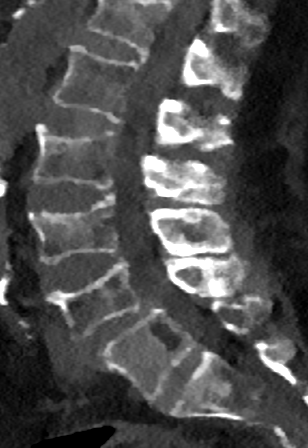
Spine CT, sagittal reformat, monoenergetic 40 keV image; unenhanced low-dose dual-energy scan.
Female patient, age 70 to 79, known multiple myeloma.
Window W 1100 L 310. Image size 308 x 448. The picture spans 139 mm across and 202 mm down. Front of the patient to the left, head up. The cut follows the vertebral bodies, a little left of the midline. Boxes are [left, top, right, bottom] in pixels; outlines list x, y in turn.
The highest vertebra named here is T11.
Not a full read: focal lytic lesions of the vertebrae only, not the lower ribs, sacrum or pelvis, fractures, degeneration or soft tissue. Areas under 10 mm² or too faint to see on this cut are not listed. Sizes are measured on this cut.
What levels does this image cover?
The image shows T11 to L5.
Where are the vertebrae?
T11: [210, 0, 265, 44]
T12: [90, 0, 241, 98]
L1: [53, 47, 230, 149]
L2: [34, 124, 222, 204]
L3: [29, 197, 230, 262]
L4: [47, 257, 245, 336]
L5: [105, 300, 257, 397]
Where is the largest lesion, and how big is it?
Focal lytic lesion, 1.5 x 0.8 cm, outline [156, 323, 165, 324, 168, 330, 178, 337, 179, 343, 175, 348, 167, 349, 167, 345, 152, 332, 150, 328].
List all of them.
Focal lytic lesion, 0.9 x 0.5 cm, at [183, 225, 202, 240].
Focal lytic lesion, 0.7 x 0.5 cm, at [107, 277, 121, 288].
Focal lytic lesion, 1.5 x 0.8 cm, outline [156, 323, 165, 324, 168, 330, 178, 337, 179, 343, 175, 348, 167, 349, 167, 345, 152, 332, 150, 328].